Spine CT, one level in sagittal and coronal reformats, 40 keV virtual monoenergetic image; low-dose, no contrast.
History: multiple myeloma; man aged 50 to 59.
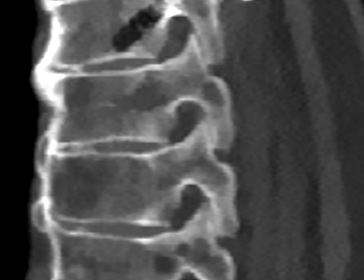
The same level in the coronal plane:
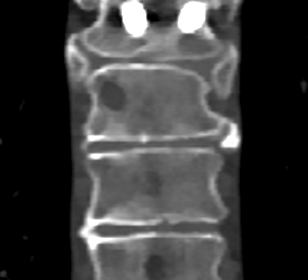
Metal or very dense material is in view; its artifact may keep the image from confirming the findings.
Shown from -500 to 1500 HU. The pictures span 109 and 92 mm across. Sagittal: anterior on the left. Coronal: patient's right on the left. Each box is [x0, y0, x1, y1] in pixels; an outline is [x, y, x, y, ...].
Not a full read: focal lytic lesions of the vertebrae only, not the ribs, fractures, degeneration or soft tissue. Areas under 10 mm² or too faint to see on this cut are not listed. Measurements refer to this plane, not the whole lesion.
Region: thoracic spine.
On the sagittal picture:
- 16 mm focal lytic lesion, outline [80, 78, 86, 78, 92, 83, 89, 102, 86, 105, 86, 125, 82, 129, 78, 129, 71, 122, 70, 113, 64, 102, 74, 83].
- 20 mm focal lytic lesion, outline [149, 77, 153, 82, 159, 81, 163, 88, 168, 89, 168, 101, 164, 105, 153, 107, 150, 111, 129, 110, 120, 121, 111, 120, 108, 115, 114, 104, 109, 99, 124, 94, 131, 95, 146, 84].
- 19 mm focal lytic lesion, outline [70, 158, 78, 159, 80, 165, 87, 168, 104, 161, 109, 172, 102, 180, 102, 190, 95, 207, 83, 208, 75, 213, 71, 213, 65, 202, 57, 200, 52, 183, 61, 165].
- 17 mm focal lytic lesion, outline [201, 155, 206, 159, 205, 165, 195, 166, 167, 188, 158, 188, 157, 178, 168, 174, 175, 175, 171, 163, 195, 160].
- 12 mm focal lytic lesion, outline [65, 244, 70, 245, 72, 256, 81, 251, 85, 257, 94, 258, 95, 267, 84, 267, 78, 263, 71, 264, 66, 269, 61, 267, 61, 246].
- 6 mm focal lytic lesion, at [155, 254, 173, 273].
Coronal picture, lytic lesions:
13 mm focal lytic lesion, outline [98, 76, 125, 90, 127, 102, 124, 110, 114, 110, 101, 102, 100, 84, 96, 81].
8 mm focal lytic lesion, outline [150, 171, 157, 172, 164, 180, 158, 196, 140, 192, 149, 185, 146, 173].
Partly shown focal lytic lesion, outline [153, 254, 170, 264, 162, 268, 164, 276, 161, 279, 149, 279, 146, 273, 146, 261].
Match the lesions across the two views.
Sagittal [108, 77, 169, 121] matches coronal [96, 76, 127, 110]; AP 18 mm, transverse 9 mm, craniocaudal 13 mm.